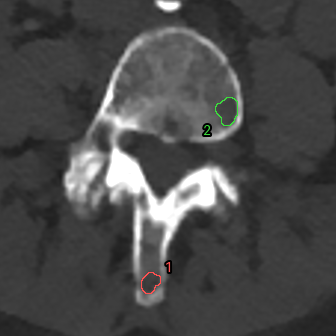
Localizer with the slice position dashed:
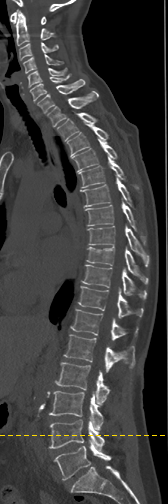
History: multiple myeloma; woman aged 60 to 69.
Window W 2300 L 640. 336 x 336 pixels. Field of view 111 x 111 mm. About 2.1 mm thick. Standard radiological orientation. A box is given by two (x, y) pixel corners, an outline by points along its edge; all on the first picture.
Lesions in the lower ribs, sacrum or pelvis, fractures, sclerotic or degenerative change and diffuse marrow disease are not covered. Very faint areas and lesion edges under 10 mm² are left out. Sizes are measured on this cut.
Top picture: spine CT, axial close-up, monoenergetic 40 keV image; non-contrast, dual-layer spectral CT.
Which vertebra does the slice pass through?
The slice cuts parts of L4 and L5.
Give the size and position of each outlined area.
1. Osteolytic lesion, 7 x 5 mm, at (142, 273)-(159, 292).
2. Osteolytic lesion, 9 x 7 mm, outline (227, 98) (236, 102) (236, 114) (229, 124) (224, 124) (216, 107).